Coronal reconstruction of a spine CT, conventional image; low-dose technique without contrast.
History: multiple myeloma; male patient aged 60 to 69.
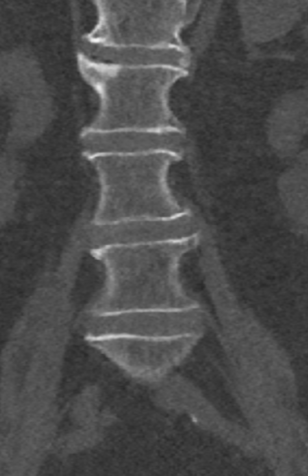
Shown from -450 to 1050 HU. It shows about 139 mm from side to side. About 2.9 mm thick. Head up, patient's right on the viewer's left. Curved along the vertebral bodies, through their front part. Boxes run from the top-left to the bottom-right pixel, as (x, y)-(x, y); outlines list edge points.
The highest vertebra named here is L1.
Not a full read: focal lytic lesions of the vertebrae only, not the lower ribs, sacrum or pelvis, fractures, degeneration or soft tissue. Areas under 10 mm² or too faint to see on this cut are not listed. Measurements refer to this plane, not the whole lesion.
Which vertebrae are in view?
Vertebrae in view: L1 to L5.
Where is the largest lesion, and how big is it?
- Partly shown focal osteolytic lesion, in 2 parts, (108, 0)-(146, 43) and (151, 0)-(164, 12); attenuation near 60 HU.